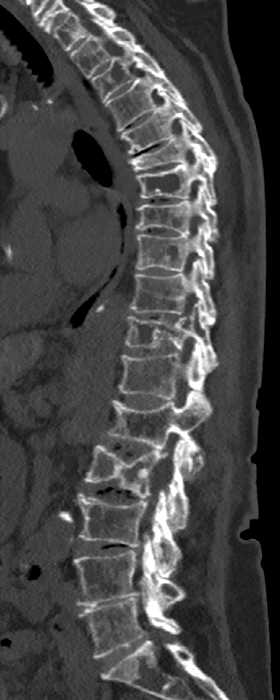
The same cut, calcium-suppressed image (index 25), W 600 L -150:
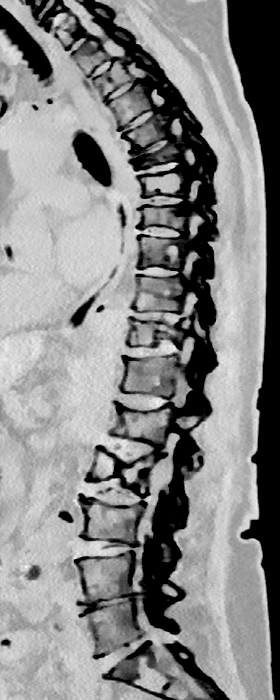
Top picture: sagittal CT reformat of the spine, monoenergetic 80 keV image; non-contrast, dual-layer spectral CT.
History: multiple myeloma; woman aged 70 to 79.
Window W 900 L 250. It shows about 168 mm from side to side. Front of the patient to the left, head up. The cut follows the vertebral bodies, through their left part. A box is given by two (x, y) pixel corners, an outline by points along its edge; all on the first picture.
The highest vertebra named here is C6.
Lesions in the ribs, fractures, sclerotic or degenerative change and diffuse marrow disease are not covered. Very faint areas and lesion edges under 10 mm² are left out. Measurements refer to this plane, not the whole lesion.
Vertebrae in view: C6 to L5.
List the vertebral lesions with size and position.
10 by 6 mm focal lytic lesion, at (58, 29)-(70, 44). 11 by 9 mm focal lytic lesion, at (80, 56)-(96, 71). 8 by 6 mm focal lytic lesion, at (103, 82)-(113, 94). Focal lytic lesion, 12 by 8 mm, at (111, 62)-(123, 82). Focal lytic lesion, 15 by 12 mm, outline (124, 98) (128, 98) (131, 102) (131, 104) (127, 107) (130, 110) (134, 107) (136, 108) (136, 110) (132, 113) (131, 118) (121, 120) (119, 117) (121, 115) (116, 111) (116, 108) (112, 103). 23 by 11 mm focal lytic lesion, at (142, 174)-(180, 191). 9 by 7 mm focal lytic lesion, seen as 3 separate areas, of which the first was measured, (144, 208)-(156, 219), (159, 208)-(169, 222) and (172, 219)-(180, 227). 9 by 6 mm focal lytic lesion, at (167, 246)-(177, 260). Focal lytic lesion, 11 by 9 mm, at (137, 292)-(153, 307). Focal lytic lesion, 15 by 10 mm, seen as 2 separate areas, of which the first was measured, (136, 323)-(153, 343) and (159, 325)-(166, 329). Focal lytic lesion, 29 by 17 mm, outline (165, 409) (169, 410) (164, 414) (167, 425) (162, 432) (157, 428) (153, 438) (144, 434) (138, 436) (131, 435) (126, 416) (122, 415) (129, 415) (131, 413) (135, 415) (141, 414) (146, 418) (148, 414) (159, 415) (160, 412). Focal lytic lesion, 6 by 5 mm, at (188, 417)-(196, 424). 15 by 11 mm focal lytic lesion, seen as 2 separate areas, of which the first was measured, (94, 454)-(112, 477) and (124, 463)-(147, 482). 22 by 18 mm focal lytic lesion, at (89, 505)-(120, 537). 27 by 16 mm focal lytic lesion, outline (89, 559) (96, 559) (99, 561) (101, 564) (102, 575) (104, 577) (109, 577) (117, 586) (118, 589) (114, 594) (110, 594) (108, 597) (105, 597) (105, 594) (99, 591) (97, 587) (94, 588) (96, 591) (93, 594) (90, 592) (90, 588) (84, 577) (85, 567) (83, 564). 8 by 4 mm focal lytic lesion, at (164, 587)-(175, 595).
Summary: 16 focal lytic lesions. Largest: 29 by 17 mm.